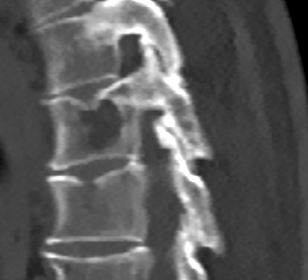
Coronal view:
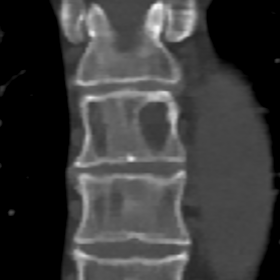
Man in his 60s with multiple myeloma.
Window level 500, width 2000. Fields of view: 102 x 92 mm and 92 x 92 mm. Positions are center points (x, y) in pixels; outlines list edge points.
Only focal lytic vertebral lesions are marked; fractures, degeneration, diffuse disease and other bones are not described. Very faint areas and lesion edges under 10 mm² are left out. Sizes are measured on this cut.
Sagittal and coronal CT close-ups of one vertebra, monoenergetic 40 keV image; non-contrast, dual-layer spectral CT.
The pictures show the thoracic spine.
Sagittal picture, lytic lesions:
[{"label": "lytic lesion", "size": "18 by 15 mm", "location": "center (101, 124)"},
{"label": "lytic lesion", "size": "6 by 3 mm", "location": "center (120, 89)"}]
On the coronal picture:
[{"label": "lytic lesion", "size": "8 by 4 mm", "location": "center (160, 62)"},
{"label": "lytic lesion", "size": "18 by 5 mm", "location": "center (97, 128)"},
{"label": "lytic lesion", "size": "16 by 9 mm", "location": "center (153, 126)"},
{"label": "lytic lesion", "size": "9 by 5 mm", "location": "seen as 2 separate areas, of which the first was measured, center (116, 201) and center (100, 205)"},
{"label": "lytic lesion", "size": "7 by 3 mm", "location": "center (168, 198)"}]
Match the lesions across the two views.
Sagittal center (101, 124) matches coronal center (153, 126); AP 15 mm, transverse 9 mm, craniocaudal 16 mm.